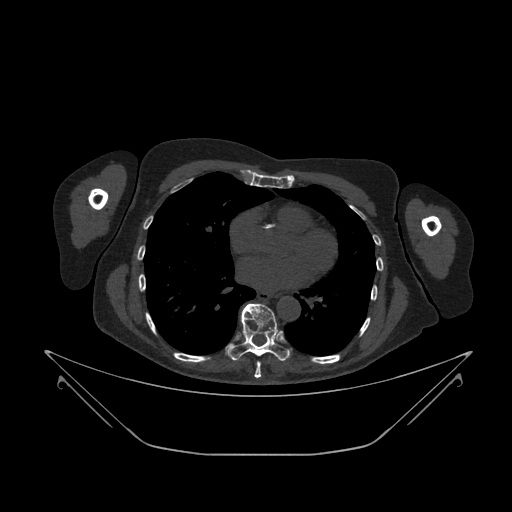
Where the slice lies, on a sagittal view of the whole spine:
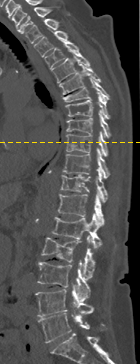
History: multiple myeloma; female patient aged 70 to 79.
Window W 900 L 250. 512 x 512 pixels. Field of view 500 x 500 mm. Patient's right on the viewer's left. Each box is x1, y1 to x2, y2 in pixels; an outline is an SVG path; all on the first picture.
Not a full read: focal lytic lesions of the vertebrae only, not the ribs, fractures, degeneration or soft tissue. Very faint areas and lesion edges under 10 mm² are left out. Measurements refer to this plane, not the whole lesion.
First image: transverse CT image of the body, conventional reconstruction; unenhanced low-dose dual-energy scan.
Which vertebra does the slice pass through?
The slice cuts parts of T8 and T9.
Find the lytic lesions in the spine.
14 x 8 mm focal osteolytic lesion, in 2 parts (size of the first), x1=245 y1=320 x2=257 y2=330 and x1=245 y1=312 x2=251 y2=317.
15 x 8 mm focal osteolytic lesion, at x1=261 y1=320 x2=274 y2=331.
5 x 3 mm focal osteolytic lesion, at x1=263 y1=307 x2=266 y2=310.
7 x 3 mm focal osteolytic lesion, at x1=269 y1=332 x2=273 y2=337.